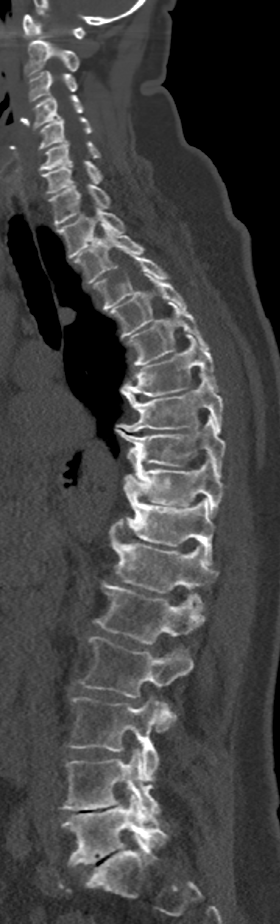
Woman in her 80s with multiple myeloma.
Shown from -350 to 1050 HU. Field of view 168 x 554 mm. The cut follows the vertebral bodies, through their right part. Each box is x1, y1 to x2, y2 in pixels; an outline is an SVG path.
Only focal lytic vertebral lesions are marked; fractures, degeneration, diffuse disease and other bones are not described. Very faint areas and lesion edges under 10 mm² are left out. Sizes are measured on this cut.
Spine CT, sagittal reformat, standard (polyenergetic) image; low-dose, no contrast.
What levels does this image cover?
The image shows C1 to L5.
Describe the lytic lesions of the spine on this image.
19 by 13 mm focal osteolytic lesion, outline M115 269L122 270L124 280L122 282L117 283L111 288L116 293V297L111 298L107 291V287L109 285V278L103 277V274L105 272Z.